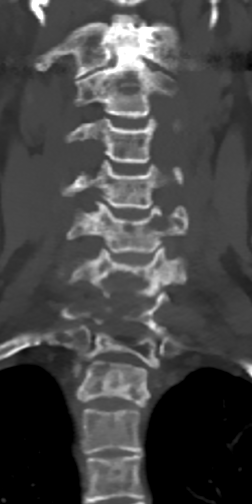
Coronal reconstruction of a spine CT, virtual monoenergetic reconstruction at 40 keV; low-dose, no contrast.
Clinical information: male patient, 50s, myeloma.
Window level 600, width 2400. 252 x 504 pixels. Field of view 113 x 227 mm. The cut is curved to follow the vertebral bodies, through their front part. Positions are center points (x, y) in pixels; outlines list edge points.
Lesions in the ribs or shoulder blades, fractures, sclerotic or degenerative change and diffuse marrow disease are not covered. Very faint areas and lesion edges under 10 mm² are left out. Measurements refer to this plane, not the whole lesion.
Vertebrae in view: C1 to T4.
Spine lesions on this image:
5 by 3 mm lytic lesion, at center (87, 94). Lytic lesion, 12 by 10 mm, at center (127, 83). 5 by 3 mm lytic lesion, at center (119, 151). Lytic lesion, 5 by 3 mm, at center (139, 142). 5 by 3 mm lytic lesion, at center (110, 180). 5 by 3 mm lytic lesion, at center (128, 227). 8 by 5 mm lytic lesion, at center (151, 223). 6 by 3 mm lytic lesion, at center (104, 265). 26 by 22 mm lytic lesion, in 3 parts (size of the first), outline (117, 271) (132, 275) (141, 273) (148, 285) (136, 289) (135, 295) (154, 298) (154, 303) (143, 307) (135, 316) (129, 313) (122, 315) (119, 319) (110, 319) (114, 307) (108, 303) (110, 293) (104, 288) (102, 281) (110, 273), outline (123, 332) (132, 335) (135, 338) (134, 342) (137, 345) (146, 345) (148, 347) (148, 353) (143, 354) (114, 338) (113, 335) and center (134, 325). Lytic lesion, 8 by 5 mm, in 2 parts (size of the first), center (101, 370) and center (97, 386). 10 by 5 mm lytic lesion, at center (134, 387). Lytic lesion, 8 by 5 mm, at center (93, 421). 15 by 5 mm lytic lesion, at center (113, 487).
Summary: 13 lytic lesions. The largest measures 26 by 22 mm.